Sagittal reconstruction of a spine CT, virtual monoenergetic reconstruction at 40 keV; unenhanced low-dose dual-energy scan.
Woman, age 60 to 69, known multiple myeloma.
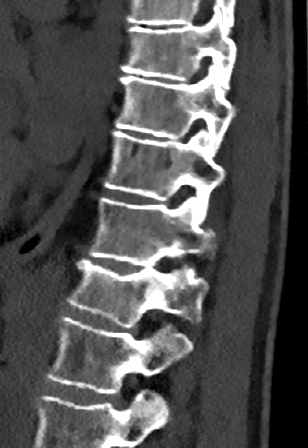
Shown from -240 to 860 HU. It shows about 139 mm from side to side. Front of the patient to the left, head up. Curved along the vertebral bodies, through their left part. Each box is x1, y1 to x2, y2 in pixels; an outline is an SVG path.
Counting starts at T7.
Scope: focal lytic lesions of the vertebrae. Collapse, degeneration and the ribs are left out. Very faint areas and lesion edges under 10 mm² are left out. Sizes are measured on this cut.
Vertebrae in view: T7 to L2.
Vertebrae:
T7: x1=130 y1=0 x2=233 y2=26; T8: x1=123 y1=6 x2=235 y2=88; T9: x1=117 y1=67 x2=232 y2=154; T10: x1=106 y1=132 x2=222 y2=219; T11: x1=91 y1=199 x2=213 y2=264; T12: x1=69 y1=260 x2=206 y2=327; L1: x1=49 y1=319 x2=191 y2=393; L2: x1=34 y1=391 x2=167 y2=447
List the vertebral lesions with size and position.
0.6 x 0.3 cm focal osteolytic lesion, at x1=131 y1=144 x2=138 y2=156. Focal osteolytic lesion, 0.4 x 0.3 cm, at x1=164 y1=159 x2=171 y2=168. Focal osteolytic lesion, 0.7 x 0.5 cm, at x1=179 y1=293 x2=193 y2=303. Focal osteolytic lesion, 1.9 x 0.8 cm, at x1=68 y1=335 x2=84 y2=375.
Summary: four focal osteolytic lesions. The largest measures 1.9 x 0.8 cm.